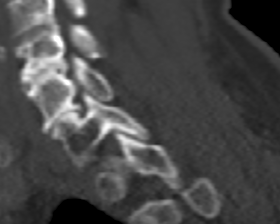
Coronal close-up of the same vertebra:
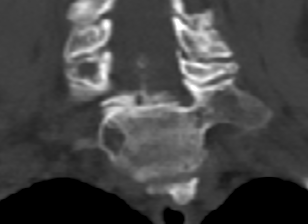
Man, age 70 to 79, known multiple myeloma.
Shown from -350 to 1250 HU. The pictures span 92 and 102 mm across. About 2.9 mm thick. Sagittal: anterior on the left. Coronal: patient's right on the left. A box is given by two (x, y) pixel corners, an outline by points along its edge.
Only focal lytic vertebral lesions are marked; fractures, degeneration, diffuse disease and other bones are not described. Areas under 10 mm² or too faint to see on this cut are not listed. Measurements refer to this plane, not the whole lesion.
Sagittal and coronal CT close-ups of one vertebra, conventional reconstruction; unenhanced low-dose dual-energy scan.
The pictures show the cervical and thoracic spine.
Centered on C7. Also in view: C4, C5, C6, T1 and T2.
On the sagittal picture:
- Osteolytic lesion, 1.3 x 1.0 cm, outline (62, 123) (74, 126) (71, 132) (73, 134) (82, 134) (85, 125) (96, 125) (98, 131) (89, 142) (89, 146) (77, 154) (69, 148) (70, 135) (60, 128).
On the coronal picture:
Osteolytic lesion, 1.0 x 0.6 cm, at (105, 123)-(124, 152).
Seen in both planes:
The lesion at (60, 123)-(98, 154) (sagittal) is the one at (105, 123)-(124, 152) (coronal).